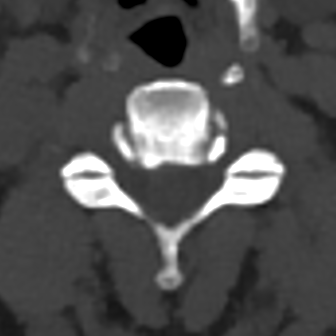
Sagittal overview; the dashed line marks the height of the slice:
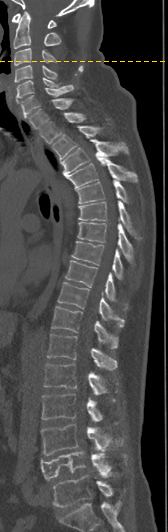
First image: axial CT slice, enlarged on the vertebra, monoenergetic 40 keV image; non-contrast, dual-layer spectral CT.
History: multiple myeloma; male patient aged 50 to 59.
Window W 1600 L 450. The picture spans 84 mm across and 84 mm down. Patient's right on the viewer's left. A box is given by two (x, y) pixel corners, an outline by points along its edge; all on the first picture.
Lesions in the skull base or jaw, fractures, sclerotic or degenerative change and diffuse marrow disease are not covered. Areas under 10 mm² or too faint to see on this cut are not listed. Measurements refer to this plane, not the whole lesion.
Levels in the slice: C3 and C4.
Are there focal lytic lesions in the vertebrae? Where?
No lytic lesion is recorded on this cut.